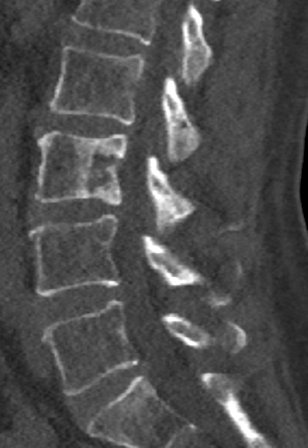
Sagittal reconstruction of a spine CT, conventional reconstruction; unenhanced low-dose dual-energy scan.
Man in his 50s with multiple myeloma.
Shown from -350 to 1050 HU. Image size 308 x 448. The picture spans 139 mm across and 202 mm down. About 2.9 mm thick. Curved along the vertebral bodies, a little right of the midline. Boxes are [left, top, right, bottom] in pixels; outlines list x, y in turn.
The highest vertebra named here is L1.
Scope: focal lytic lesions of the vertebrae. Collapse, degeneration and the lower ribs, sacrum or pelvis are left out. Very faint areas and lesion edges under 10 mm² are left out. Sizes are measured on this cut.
Levels shown: L1 to L5.
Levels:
L1: [72, 0, 212, 84]; L2: [50, 46, 199, 160]; L3: [35, 131, 190, 229]; L4: [29, 215, 227, 305]; L5: [42, 300, 244, 393]
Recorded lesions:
Osteolytic lesion, 1.3 x 0.6 cm, in 2 parts (size of the first), [92, 72, 121, 86] and [78, 88, 90, 101]. 1.0 x 0.7 cm osteolytic lesion, in 2 parts (size of the first), [94, 155, 114, 170] and [87, 173, 108, 188].
Total: two osteolytic lesions. Largest: 1.3 x 0.6 cm.